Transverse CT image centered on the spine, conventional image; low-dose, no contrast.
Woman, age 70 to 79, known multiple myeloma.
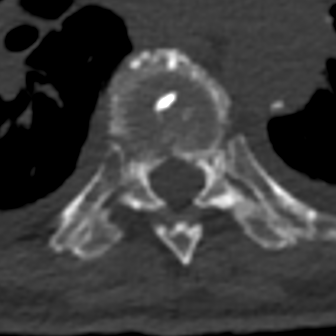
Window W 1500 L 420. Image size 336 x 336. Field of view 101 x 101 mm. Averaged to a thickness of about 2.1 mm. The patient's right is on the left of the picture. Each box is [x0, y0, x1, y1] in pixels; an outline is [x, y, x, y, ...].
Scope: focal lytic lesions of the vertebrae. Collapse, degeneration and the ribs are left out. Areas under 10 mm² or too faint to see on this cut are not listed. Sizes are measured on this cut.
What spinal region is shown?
Thoracic spine.
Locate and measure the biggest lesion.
No lytic lesion is recorded on this cut.